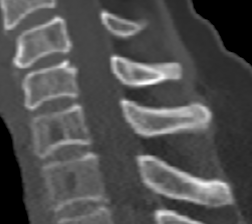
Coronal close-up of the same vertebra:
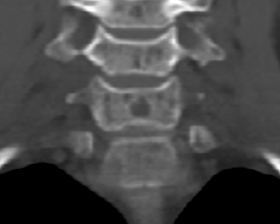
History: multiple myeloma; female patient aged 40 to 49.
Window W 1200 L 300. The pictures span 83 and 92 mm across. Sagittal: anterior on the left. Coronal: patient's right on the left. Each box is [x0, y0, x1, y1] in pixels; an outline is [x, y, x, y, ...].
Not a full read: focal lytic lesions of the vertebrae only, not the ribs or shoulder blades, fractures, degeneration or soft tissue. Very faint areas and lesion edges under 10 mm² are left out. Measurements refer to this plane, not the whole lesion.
Two enlarged CT reformats of a vertebra, sagittal then coronal, monoenergetic 80 keV image; low-dose, no contrast.
Cervical and thoracic spine.
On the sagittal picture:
| Label | Size on this cut | Position |
|---|---|---|
| lytic lesion | 7 x 4 mm | [49, 121, 62, 140] |
| lytic lesion | 6 x 3 mm | [69, 129, 86, 138] |
| lytic lesion | 6 x 4 mm | [63, 172, 74, 190] |
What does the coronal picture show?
| Finding | Size | Location |
|---|---|---|
| lytic lesion | 4 x 3 mm | [131, 6, 142, 18] |
| lytic lesion | 7 x 6 mm | [131, 97, 148, 116] |
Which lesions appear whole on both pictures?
Sagittal [49, 121, 62, 140] matches coronal [131, 97, 148, 116]; AP 4 mm, transverse 6 mm, craniocaudal 6 mm.